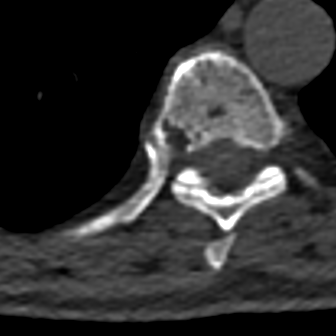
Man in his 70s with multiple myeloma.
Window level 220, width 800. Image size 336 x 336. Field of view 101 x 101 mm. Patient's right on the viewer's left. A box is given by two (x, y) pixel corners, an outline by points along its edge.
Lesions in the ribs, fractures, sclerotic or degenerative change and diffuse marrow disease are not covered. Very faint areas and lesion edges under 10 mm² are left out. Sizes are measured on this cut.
Axial CT slice, enlarged on the vertebra, standard (polyenergetic) image; non-contrast, dual-layer spectral CT.
The slice lies in the thoracic spine.
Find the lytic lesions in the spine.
Focal osteolytic lesion, 10 by 6 mm, at (162, 120)-(190, 150). Focal osteolytic lesion, 6 by 3 mm, at (207, 106)-(226, 118).
In all, two focal osteolytic lesions on this image. Largest: 10 by 6 mm.